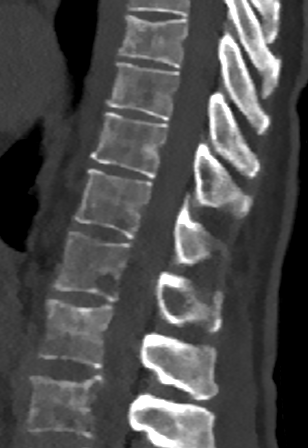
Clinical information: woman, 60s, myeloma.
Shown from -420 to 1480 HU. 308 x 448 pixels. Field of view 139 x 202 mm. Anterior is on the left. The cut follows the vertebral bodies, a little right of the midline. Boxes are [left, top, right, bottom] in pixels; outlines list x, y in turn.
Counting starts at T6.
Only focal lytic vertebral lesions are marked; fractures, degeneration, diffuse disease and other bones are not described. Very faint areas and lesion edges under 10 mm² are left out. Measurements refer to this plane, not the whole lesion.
Spine CT, sagittal reformat, monoenergetic 40 keV image; low-dose technique without contrast.
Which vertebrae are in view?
Vertebrae in view: T6 to L2.
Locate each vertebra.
T6: [251, 0, 280, 40]; T7: [127, 0, 278, 96]; T8: [119, 17, 267, 133]; T9: [107, 64, 259, 176]; T10: [93, 113, 250, 216]; T11: [75, 170, 204, 262]; T12: [55, 232, 222, 330]; L1: [38, 298, 217, 400]; L2: [25, 376, 214, 447]
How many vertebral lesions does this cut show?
Four osteolytic lesions.
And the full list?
- Osteolytic lesion, 6 by 4 mm, at [201, 170, 211, 180].
- Osteolytic lesion, 4 by 3 mm, at [116, 220, 124, 226].
- Osteolytic lesion, 9 by 8 mm, at [96, 273, 115, 292].
- Osteolytic lesion, 12 by 8 mm, at [164, 289, 185, 313].